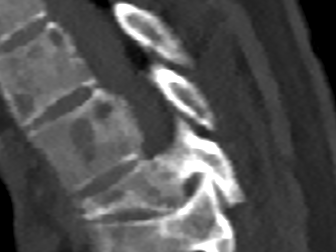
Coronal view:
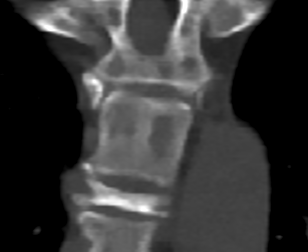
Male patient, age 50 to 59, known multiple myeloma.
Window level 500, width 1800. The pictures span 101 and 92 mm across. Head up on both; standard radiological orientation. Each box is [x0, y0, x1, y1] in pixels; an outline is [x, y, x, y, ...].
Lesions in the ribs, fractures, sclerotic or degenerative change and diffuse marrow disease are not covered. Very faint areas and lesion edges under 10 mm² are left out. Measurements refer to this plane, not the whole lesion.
Spine CT, one level in sagittal and coronal reformats, virtual monoenergetic reconstruction at 40 keV; low-dose technique without contrast.
The pictures show the thoracic spine.
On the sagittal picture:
7 mm focal osteolytic lesion, outline [16, 94, 28, 94, 32, 97, 33, 106, 26, 114, 18, 111, 14, 104].
5 mm focal osteolytic lesion, at [50, 31, 62, 44].
14 mm focal osteolytic lesion, outline [78, 118, 88, 120, 94, 135, 94, 156, 89, 162, 83, 159, 70, 135, 71, 126].
6 mm focal osteolytic lesion, at [95, 102, 111, 119].
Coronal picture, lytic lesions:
- 6 mm focal osteolytic lesion, at [106, 59, 124, 74].
- 5 mm focal osteolytic lesion, at [181, 58, 196, 70].
- 13 mm focal osteolytic lesion, outline [161, 115, 173, 117, 170, 122, 173, 135, 163, 155, 158, 157, 148, 137, 151, 133, 151, 123].
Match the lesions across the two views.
Sagittal [70, 118, 94, 162] matches coronal [148, 115, 173, 157].